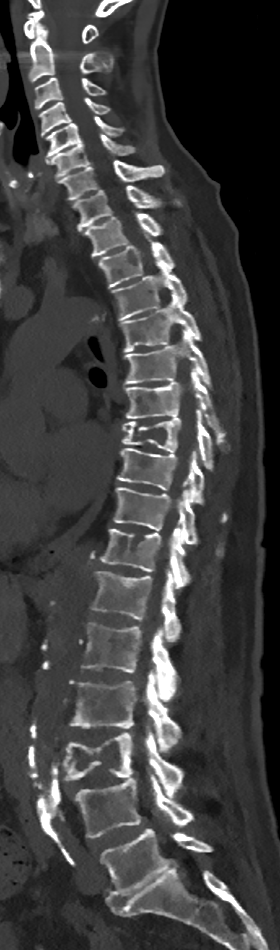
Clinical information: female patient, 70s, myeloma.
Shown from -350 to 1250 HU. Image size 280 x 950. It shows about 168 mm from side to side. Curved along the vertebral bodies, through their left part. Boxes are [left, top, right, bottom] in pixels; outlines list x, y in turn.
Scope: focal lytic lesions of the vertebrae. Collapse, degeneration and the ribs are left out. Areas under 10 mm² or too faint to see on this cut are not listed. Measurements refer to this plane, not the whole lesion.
Sagittal reconstruction of a spine CT, monoenergetic 40 keV image; unenhanced low-dose dual-energy scan.
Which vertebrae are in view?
Levels shown: C1 to L5.
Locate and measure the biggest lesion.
Lytic lesion, 30 x 17 mm, seen as 2 separate areas, of which the first was measured, outline [112, 742, 117, 743, 120, 758, 118, 769, 95, 768, 102, 764, 100, 760, 90, 761, 82, 770, 79, 770, 76, 767, 77, 760, 74, 756, 73, 748, 78, 748, 81, 752, 82, 751, 89, 756, 92, 754, 97, 756, 101, 754, 103, 749] and [81, 742, 103, 746].
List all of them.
Lytic lesion, 8 x 6 mm, at [58, 131, 67, 143].
Lytic lesion, 4 x 3 mm, at [79, 153, 83, 158].
Lytic lesion, 6 x 5 mm, at [87, 207, 95, 216].
Lytic lesion, 10 x 6 mm, at [128, 250, 137, 265].
Lytic lesion, 11 x 7 mm, at [129, 329, 145, 342].
Lytic lesion, 4 x 3 mm, at [136, 397, 141, 403].
Lytic lesion, 5 x 4 mm, at [150, 392, 156, 399].
Lytic lesion, 21 x 11 mm, at [133, 426, 166, 444].
Lytic lesion, 10 x 8 mm, at [138, 454, 151, 467].
Lytic lesion, 11 x 6 mm, seen as 2 separate areas, of which the first was measured, [131, 534, 144, 549] and [120, 536, 127, 551].
Lytic lesion, 30 x 17 mm, seen as 2 separate areas, of which the first was measured, outline [112, 742, 117, 743, 120, 758, 118, 769, 95, 768, 102, 764, 100, 760, 90, 761, 82, 770, 79, 770, 76, 767, 77, 760, 74, 756, 73, 748, 78, 748, 81, 752, 82, 751, 89, 756, 92, 754, 97, 756, 101, 754, 103, 749] and [81, 742, 103, 746].
Lytic lesion, 12 x 9 mm, at [87, 795, 107, 809].